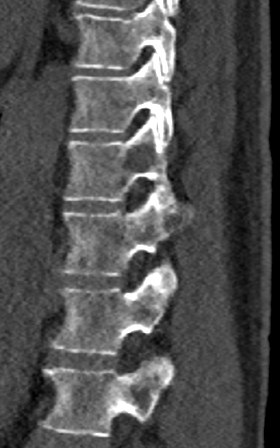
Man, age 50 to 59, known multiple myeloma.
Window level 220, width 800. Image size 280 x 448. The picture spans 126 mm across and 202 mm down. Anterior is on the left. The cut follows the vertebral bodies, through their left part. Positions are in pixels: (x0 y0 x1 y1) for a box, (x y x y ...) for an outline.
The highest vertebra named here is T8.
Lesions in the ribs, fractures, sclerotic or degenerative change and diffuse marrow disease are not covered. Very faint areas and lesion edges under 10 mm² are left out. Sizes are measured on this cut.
Sagittal reconstruction of a spine CT, conventional image; unenhanced low-dose dual-energy scan.
The image shows T8 to L2.
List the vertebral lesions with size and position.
8 x 6 mm lytic lesion, at (104 21 119 33).
8 x 4 mm lytic lesion, at (111 100 127 109).
16 x 12 mm lytic lesion, at (124 145 155 171); mean about 40 HU.
6 x 4 mm lytic lesion, at (78 257 87 268).
11 x 7 mm lytic lesion, at (106 224 123 247); mean about 60 HU.